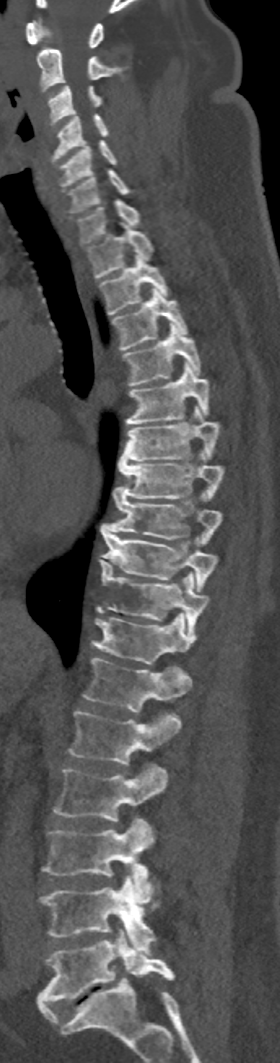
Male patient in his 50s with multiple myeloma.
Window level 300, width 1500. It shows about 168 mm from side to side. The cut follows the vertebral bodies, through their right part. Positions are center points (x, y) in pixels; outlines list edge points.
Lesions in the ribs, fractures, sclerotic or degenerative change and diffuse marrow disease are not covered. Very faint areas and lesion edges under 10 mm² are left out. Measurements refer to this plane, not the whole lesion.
Spine CT, sagittal reformat, conventional reconstruction; low-dose technique without contrast.
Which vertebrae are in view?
The image shows C1 to L5.
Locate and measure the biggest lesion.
Osteolytic lesion, 26 mm, outline (110, 583) (116, 583) (118, 588) (126, 584) (136, 590) (139, 598) (144, 598) (146, 600) (139, 607) (124, 606) (122, 603) (116, 604) (112, 602) (108, 596) (108, 590) (106, 587).
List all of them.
- Osteolytic lesion, 10 mm, at center (102, 253).
- Osteolytic lesion, 5 mm, at center (143, 324).
- Osteolytic lesion, 6 mm, at center (148, 356).
- Osteolytic lesion, 8 mm, at center (141, 525).
- Osteolytic lesion, 26 mm, outline (110, 583) (116, 583) (118, 588) (126, 584) (136, 590) (139, 598) (144, 598) (146, 600) (139, 607) (124, 606) (122, 603) (116, 604) (112, 602) (108, 596) (108, 590) (106, 587).
- Osteolytic lesion, 7 mm, at center (111, 692).
- Osteolytic lesion, 12 mm, at center (125, 677).
- Osteolytic lesion, 10 mm, at center (66, 804).
- Osteolytic lesion, 22 mm, outline (78, 836) (95, 837) (96, 841) (94, 854) (89, 857) (82, 858) (76, 853) (65, 851) (63, 849) (64, 845) (61, 842) (62, 837) (72, 838).
- Osteolytic lesion, 18 mm, at center (68, 913).